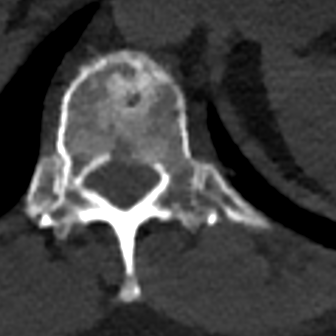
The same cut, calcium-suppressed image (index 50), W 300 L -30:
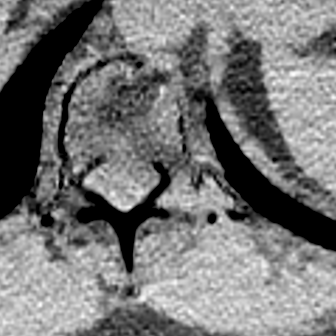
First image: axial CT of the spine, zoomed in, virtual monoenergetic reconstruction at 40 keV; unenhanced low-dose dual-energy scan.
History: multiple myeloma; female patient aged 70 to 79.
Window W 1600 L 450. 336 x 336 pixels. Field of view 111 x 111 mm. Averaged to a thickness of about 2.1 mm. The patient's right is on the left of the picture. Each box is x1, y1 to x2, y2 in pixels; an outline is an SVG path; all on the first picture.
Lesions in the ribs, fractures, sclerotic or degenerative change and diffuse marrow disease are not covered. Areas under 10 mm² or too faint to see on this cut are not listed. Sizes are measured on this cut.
Region: thoracic spine.
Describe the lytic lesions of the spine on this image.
Lytic lesion, 14 x 10 mm, outline M179 172L187 173L184 181L186 196L190 199L188 204L195 207L190 211L177 202L169 205L163 204L169 193L178 188L174 184V179Z.